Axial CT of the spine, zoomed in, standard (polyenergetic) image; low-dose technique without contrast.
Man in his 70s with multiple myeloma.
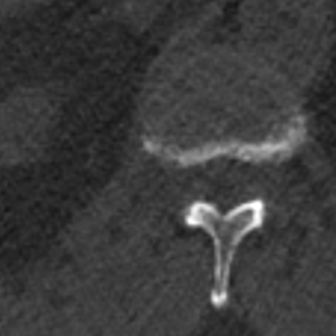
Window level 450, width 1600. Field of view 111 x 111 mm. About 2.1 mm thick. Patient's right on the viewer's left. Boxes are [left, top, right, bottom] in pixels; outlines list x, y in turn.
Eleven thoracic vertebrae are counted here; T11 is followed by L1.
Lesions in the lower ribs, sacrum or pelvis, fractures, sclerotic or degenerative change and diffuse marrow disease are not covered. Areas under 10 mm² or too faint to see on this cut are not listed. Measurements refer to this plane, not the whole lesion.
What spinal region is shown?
Region: lumbar spine.
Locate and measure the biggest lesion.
No lytic lesion was outlined on this cut.